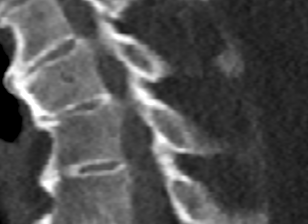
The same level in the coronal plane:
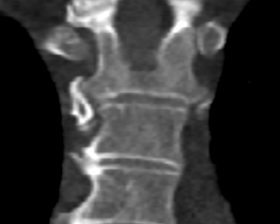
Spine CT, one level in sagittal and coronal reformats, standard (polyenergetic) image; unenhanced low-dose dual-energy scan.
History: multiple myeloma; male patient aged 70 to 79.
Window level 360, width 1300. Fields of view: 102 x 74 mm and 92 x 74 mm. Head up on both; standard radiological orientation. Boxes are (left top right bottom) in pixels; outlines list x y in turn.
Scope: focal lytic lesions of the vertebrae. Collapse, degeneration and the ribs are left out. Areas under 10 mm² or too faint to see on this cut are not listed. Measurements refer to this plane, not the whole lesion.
Region: thoracic spine.
Centered on T4. Also in view: T2, T3 and T5.
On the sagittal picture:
- 8 mm focal osteolytic lesion, outline (67 177 81 181 78 185 83 194 61 195 61 184).
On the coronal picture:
No focal lytic lesion is marked on this image.